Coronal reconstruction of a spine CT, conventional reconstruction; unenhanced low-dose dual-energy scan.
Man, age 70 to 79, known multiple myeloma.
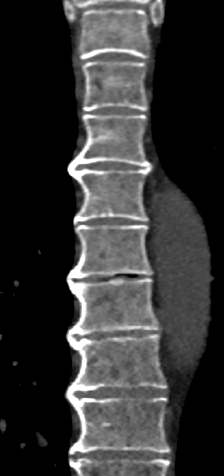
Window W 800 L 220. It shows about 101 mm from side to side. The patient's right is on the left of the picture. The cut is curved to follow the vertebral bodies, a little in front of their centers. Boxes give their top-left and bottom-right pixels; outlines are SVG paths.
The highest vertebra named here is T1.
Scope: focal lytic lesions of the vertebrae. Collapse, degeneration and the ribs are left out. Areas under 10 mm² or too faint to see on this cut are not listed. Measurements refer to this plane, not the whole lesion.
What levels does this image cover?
The image shows T1 to T10.
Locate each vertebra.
T1: x1=74 y1=0 x2=149 y2=6; T2: x1=78 y1=11 x2=149 y2=58; T3: x1=82 y1=62 x2=148 y2=109; T4: x1=69 y1=115 x2=148 y2=167; T5: x1=69 y1=169 x2=148 y2=221; T6: x1=69 y1=225 x2=151 y2=277; T7: x1=69 y1=278 x2=157 y2=333; T8: x1=67 y1=334 x2=166 y2=392; T9: x1=68 y1=396 x2=170 y2=451; T10: x1=69 y1=459 x2=168 y2=475
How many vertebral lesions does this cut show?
Two lytic lesions.
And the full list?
- Lytic lesion, 5 by 4 mm, at x1=92 y1=79 x2=101 y2=88.
- Lytic lesion, 5 by 3 mm, at x1=98 y1=294 x2=107 y2=302.